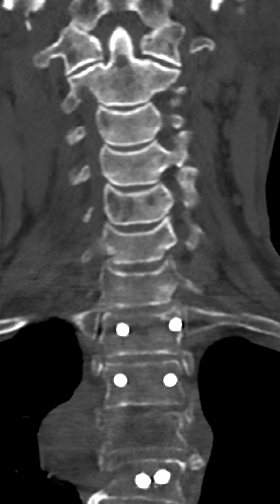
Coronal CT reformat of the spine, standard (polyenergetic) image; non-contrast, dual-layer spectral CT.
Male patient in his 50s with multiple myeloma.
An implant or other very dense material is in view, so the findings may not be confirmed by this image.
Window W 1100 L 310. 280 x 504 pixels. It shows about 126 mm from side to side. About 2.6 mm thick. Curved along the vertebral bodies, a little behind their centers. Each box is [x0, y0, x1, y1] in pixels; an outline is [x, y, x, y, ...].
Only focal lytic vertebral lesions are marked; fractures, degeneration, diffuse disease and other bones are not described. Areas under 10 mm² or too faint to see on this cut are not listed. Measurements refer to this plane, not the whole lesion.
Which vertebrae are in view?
Levels shown: C1 to T4.
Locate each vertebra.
C1: [33, 20, 214, 75]
C2: [62, 27, 184, 112]
C3: [66, 98, 185, 146]
C4: [70, 131, 190, 186]
C5: [83, 168, 198, 225]
C6: [82, 217, 204, 264]
C7: [97, 259, 200, 307]
T1: [99, 309, 183, 357]
T2: [103, 357, 185, 407]
T3: [109, 414, 186, 453]
T4: [90, 457, 185, 503]
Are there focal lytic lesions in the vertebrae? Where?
1.4 x 0.8 cm focal osteolytic lesion, at [107, 193, 133, 213].